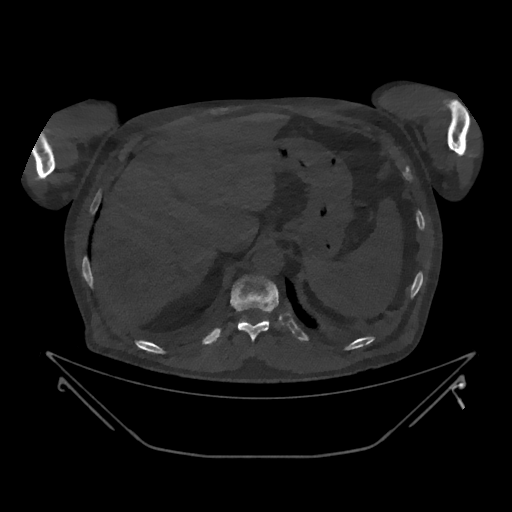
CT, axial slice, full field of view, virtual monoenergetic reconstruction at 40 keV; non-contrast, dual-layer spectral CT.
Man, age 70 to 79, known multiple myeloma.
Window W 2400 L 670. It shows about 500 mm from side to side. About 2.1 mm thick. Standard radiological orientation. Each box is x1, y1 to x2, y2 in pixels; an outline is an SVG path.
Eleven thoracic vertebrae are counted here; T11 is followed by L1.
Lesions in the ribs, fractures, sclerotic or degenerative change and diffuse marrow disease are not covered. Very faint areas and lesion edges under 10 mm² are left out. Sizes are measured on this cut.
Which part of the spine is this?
The slice lies in the thoracic spine.
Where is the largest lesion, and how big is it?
No focal lytic lesion is marked on this image.